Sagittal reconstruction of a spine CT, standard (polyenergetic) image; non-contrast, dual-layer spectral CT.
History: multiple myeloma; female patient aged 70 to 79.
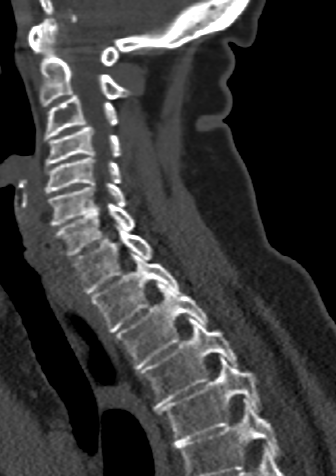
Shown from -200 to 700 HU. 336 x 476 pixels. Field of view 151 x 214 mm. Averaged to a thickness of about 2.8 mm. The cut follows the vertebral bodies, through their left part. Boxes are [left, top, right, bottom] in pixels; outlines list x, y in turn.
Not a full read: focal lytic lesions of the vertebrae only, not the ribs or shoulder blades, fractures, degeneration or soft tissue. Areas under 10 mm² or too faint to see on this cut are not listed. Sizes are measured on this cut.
The image shows C1 to T7.
Levels:
C1: [29, 23, 118, 65]; C2: [40, 56, 126, 105]; C3: [46, 96, 117, 139]; C4: [46, 126, 120, 164]; C5: [46, 158, 120, 193]; C6: [48, 184, 124, 225]; C7: [57, 204, 134, 255]; T1: [75, 232, 151, 291]; T2: [92, 258, 180, 331]; T3: [117, 284, 207, 368]; T4: [142, 319, 237, 407]; T5: [158, 358, 259, 436]; T6: [175, 401, 278, 475]; T7: [238, 448, 284, 475]
Recorded lesions:
- Focal lytic lesion, 11 mm, at [55, 104, 74, 122]; about 40 HU inside.
- Focal lytic lesion, 4 mm, at [162, 377, 170, 384].
- Focal lytic lesion, 8 mm, at [171, 407, 186, 419].
- Focal lytic lesion, 6 mm, at [194, 456, 206, 463].